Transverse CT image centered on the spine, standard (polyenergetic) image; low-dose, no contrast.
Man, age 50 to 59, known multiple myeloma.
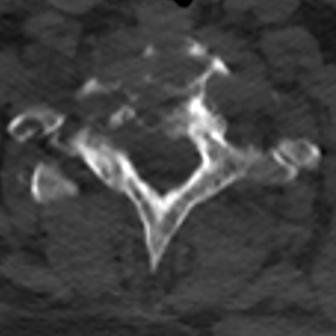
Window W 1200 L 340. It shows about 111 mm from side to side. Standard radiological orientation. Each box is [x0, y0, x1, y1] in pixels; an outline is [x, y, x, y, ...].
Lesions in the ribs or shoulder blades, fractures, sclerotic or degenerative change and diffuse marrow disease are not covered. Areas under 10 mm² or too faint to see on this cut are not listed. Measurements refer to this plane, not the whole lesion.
Cervical and thoracic spine.
The slice cuts parts of C6, C7, T1 and T2.
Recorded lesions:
Focal lytic lesion, 24 by 15 mm, seen as 3 separate areas, of which the first was measured, outline [180, 41, 184, 42, 184, 53, 189, 58, 202, 62, 205, 67, 198, 75, 191, 76, 183, 87, 166, 82, 161, 86, 166, 94, 172, 97, 180, 94, 183, 97, 181, 104, 165, 110, 153, 104, 147, 95, 147, 89, 158, 83, 156, 65, 159, 56, 174, 52], outline [112, 103, 118, 104, 107, 120, 107, 124, 112, 129, 127, 121, 133, 121, 137, 125, 134, 147, 130, 152, 115, 146, 104, 132, 97, 131, 91, 125, 93, 116, 89, 112] and [138, 95, 145, 115].
Summary: one focal lytic lesion.